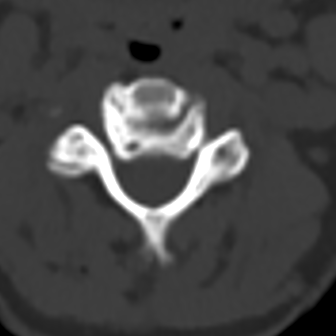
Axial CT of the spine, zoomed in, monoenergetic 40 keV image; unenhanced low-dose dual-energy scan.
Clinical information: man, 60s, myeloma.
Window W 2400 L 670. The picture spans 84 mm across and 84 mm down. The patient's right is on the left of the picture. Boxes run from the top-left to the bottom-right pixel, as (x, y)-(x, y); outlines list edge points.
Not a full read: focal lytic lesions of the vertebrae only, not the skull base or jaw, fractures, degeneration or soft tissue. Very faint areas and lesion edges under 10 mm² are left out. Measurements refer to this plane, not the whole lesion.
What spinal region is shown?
Region: cervical spine.
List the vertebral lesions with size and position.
No lytic lesion was outlined on this cut.